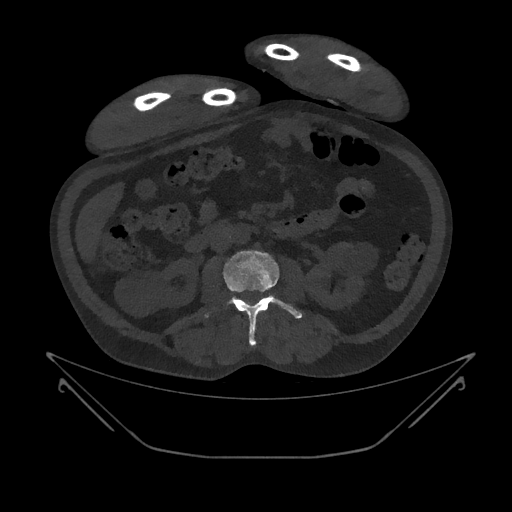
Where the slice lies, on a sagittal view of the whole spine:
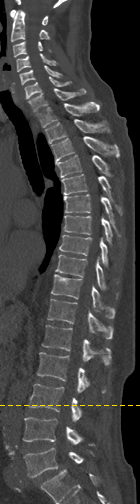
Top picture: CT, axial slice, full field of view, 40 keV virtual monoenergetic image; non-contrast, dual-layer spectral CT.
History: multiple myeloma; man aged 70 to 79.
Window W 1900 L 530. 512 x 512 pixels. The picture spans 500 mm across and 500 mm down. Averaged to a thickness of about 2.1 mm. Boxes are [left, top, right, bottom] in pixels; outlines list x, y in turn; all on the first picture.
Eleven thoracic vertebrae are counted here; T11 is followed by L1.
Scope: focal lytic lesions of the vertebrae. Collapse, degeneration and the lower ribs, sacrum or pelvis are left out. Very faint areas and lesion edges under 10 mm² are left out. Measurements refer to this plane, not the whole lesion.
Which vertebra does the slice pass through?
This is L3.
The vertebra's cross-section is at [223, 251, 301, 344].
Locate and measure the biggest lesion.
No lytic lesion is recorded on this cut.